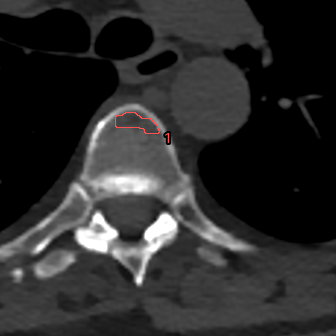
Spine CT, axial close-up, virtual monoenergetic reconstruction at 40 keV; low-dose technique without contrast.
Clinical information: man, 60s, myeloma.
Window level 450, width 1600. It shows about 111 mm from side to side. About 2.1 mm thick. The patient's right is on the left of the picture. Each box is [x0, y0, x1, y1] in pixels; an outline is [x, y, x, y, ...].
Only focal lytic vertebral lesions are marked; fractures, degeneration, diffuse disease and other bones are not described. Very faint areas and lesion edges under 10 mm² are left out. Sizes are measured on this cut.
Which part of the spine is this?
The slice lies in the thoracic spine.
The slice cuts parts of T6 and T7.
Vertebra: [81, 104, 187, 285].
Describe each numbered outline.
1. 15 x 6 mm focal lytic lesion, at [116, 113, 158, 132].